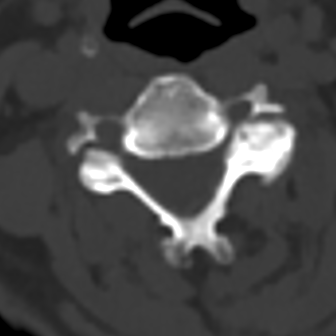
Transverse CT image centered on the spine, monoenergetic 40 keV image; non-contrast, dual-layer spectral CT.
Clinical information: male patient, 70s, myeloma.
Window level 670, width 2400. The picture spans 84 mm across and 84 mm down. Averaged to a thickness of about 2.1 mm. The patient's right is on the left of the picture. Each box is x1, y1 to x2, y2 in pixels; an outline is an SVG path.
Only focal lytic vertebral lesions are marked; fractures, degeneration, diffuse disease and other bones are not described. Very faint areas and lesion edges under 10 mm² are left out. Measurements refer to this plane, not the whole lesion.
The slice lies in the cervical spine.
Vertebra: x1=68 y1=73 x2=293 y2=263.
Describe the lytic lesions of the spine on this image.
No lytic lesion is recorded on this cut.